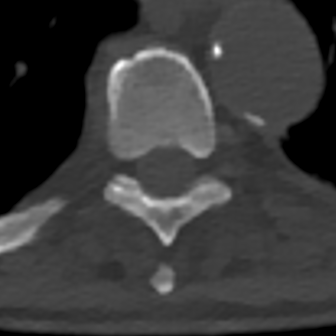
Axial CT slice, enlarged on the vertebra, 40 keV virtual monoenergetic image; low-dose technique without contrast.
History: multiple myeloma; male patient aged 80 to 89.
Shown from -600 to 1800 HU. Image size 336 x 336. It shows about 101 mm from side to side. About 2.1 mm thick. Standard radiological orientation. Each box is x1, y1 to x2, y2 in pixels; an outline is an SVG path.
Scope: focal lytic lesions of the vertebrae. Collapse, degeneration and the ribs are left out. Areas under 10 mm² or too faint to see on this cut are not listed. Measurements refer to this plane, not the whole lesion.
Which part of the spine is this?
Thoracic spine.
Levels in the slice: T4 and T5.
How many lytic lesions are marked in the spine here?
No lytic lesion is recorded on this cut.